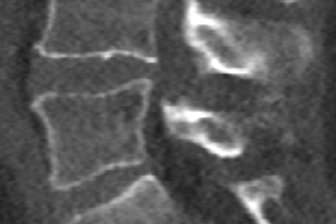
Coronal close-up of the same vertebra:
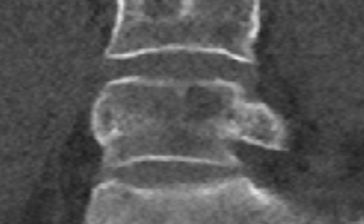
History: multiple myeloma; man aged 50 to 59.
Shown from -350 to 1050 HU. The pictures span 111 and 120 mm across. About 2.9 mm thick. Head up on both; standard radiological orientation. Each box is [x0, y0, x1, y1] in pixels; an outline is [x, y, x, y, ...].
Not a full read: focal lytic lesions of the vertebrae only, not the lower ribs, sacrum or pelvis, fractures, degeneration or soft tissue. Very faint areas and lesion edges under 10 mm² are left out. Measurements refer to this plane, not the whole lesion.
Two enlarged CT reformats of a vertebra, sagittal then coronal, conventional image; non-contrast, dual-layer spectral CT.
Lumbar spine.
The pictures are centered on L5. Also in view: L4.
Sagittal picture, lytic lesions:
- Focal osteolytic lesion, 1.0 x 0.7 cm, at [119, 90, 139, 121].
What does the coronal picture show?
- Focal osteolytic lesion, 1.2 x 1.1 cm, at [186, 87, 220, 120].
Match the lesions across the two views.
Sagittal [119, 90, 139, 121] matches coronal [186, 87, 220, 120]; AP 7 mm, transverse 11 mm, craniocaudal 11 mm.